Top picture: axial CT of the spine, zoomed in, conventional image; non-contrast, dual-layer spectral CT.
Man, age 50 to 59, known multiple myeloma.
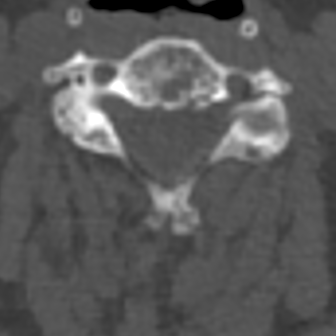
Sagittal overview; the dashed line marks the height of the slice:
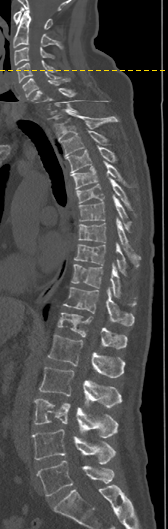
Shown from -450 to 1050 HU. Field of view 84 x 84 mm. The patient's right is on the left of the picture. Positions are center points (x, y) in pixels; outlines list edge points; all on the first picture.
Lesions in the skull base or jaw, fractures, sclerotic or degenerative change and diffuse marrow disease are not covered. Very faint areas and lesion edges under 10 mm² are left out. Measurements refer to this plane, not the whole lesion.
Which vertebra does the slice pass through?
Level: C4.
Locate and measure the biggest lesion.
- Lytic lesion, 10 mm, at center (177, 84).